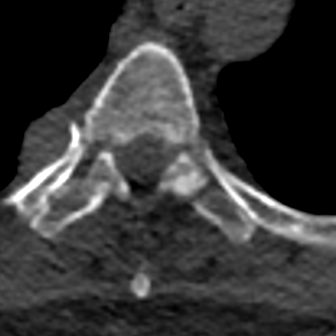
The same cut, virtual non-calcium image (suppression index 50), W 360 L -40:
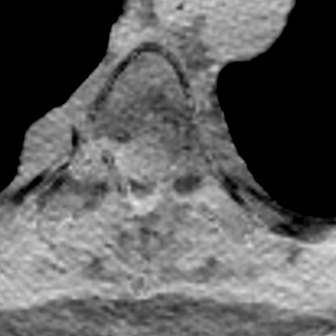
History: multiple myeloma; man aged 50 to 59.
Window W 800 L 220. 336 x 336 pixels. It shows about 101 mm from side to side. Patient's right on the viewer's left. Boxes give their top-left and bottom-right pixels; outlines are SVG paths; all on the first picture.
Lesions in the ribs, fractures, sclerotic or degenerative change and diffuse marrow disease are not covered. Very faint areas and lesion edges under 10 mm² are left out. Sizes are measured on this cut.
First image: axial CT of the spine, zoomed in, standard (polyenergetic) image; low-dose, no contrast.
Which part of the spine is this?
Region: thoracic spine.
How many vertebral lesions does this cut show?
No lytic lesion is recorded on this cut.